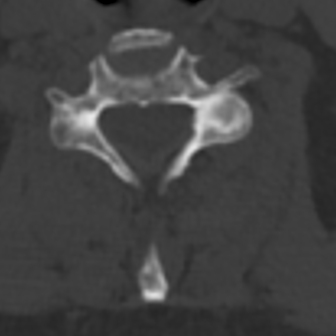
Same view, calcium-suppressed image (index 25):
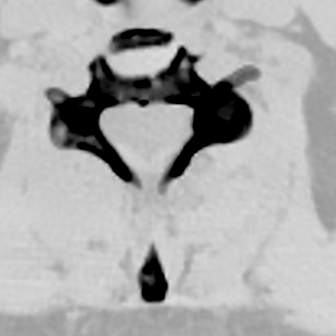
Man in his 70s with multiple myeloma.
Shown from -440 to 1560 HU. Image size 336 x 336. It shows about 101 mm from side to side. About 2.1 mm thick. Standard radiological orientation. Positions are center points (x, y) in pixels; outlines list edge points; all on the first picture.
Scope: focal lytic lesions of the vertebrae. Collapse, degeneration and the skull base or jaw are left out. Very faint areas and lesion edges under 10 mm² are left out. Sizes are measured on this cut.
First image: axial CT of the spine, zoomed in, standard (polyenergetic) image; low-dose, no contrast.
The slice lies in the cervical spine.
The slice cuts parts of C5, C6 and C7.
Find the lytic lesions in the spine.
No focal lytic lesion is marked on this image.